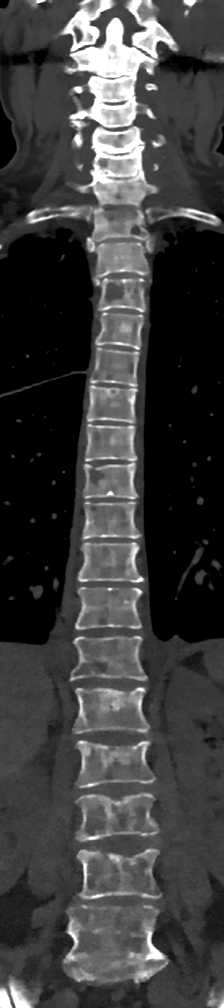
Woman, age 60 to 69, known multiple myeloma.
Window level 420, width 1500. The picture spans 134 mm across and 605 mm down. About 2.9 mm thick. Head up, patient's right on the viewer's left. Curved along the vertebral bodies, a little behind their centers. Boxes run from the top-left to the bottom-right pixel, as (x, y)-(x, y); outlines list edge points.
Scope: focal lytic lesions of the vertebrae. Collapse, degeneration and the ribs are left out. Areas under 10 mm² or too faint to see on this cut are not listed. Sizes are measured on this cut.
Coronal CT reformat of the spine, 40 keV virtual monoenergetic image; non-contrast, dual-layer spectral CT.
Levels shown: C1 to L5.
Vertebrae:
C1: (64, 12)-(176, 56); C2: (64, 18)-(155, 76); C3: (70, 75)-(157, 102); C4: (70, 97)-(154, 127); C5: (73, 121)-(164, 152); C6: (77, 146)-(157, 177); C7: (76, 172)-(156, 205); T1: (93, 208)-(147, 241); T2: (96, 243)-(149, 276); T3: (98, 278)-(144, 311); T4: (96, 313)-(143, 348); T5: (90, 349)-(138, 385); T6: (87, 386)-(136, 422); T7: (85, 426)-(136, 459); T8: (83, 464)-(136, 497); T9: (82, 503)-(139, 538); T10: (78, 543)-(142, 581); T11: (75, 587)-(141, 629); T12: (70, 636)-(146, 679); L1: (72, 688)-(149, 733); L2: (76, 742)-(154, 786); L3: (76, 794)-(158, 840); L4: (77, 849)-(160, 898); L5: (67, 906)-(162, 959)
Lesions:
| Finding | Size | Location |
|---|---|---|
| focal osteolytic lesion | 6 by 5 mm | (99, 159)-(107, 167) |
| focal osteolytic lesion | 6 by 5 mm | (131, 226)-(140, 234) |
| focal osteolytic lesion | 13 by 11 mm | (104, 283)-(123, 301) |
| focal osteolytic lesion | 6 by 3 mm | (128, 364)-(133, 372) |
| focal osteolytic lesion | 10 by 8 mm | (90, 469)-(103, 484) |
| focal osteolytic lesion | 9 by 6 mm | (74, 665)-(88, 675) |
| focal osteolytic lesion | 10 by 5 mm | (92, 662)-(107, 671) |
| focal osteolytic lesion | 14 by 12 mm | seen as 3 separate areas, of which the first was measured, outline (91, 812) (93, 812) (97, 818) (105, 822) (105, 826) (102, 829) (95, 830) (93, 835) (90, 835) (85, 831) (85, 823) (87, 820) (87, 816) (88, 813), (134, 806)-(144, 830) and (113, 807)-(126, 827) |
| focal osteolytic lesion | 18 by 9 mm | (87, 859)-(101, 888) |
| focal osteolytic lesion | 6 by 4 mm | (111, 866)-(118, 873) |
| focal osteolytic lesion | 16 by 9 mm | (122, 859)-(147, 873) |
| focal osteolytic lesion | 6 by 4 mm | (115, 914)-(121, 923) |
| focal osteolytic lesion | 6 by 4 mm | (131, 924)-(139, 931) |